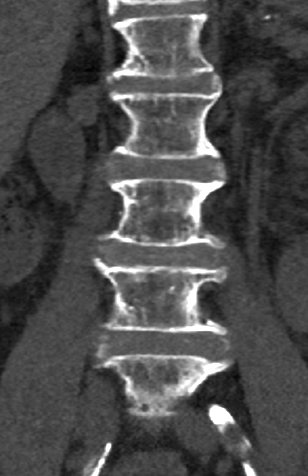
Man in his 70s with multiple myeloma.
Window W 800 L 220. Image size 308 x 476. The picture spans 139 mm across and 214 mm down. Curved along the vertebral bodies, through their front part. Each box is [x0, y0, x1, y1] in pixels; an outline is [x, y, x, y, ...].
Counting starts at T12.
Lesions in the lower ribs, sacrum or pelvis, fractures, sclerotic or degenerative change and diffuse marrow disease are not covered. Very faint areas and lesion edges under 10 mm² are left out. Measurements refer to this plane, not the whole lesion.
Coronal reconstruction of a spine CT, conventional reconstruction; unenhanced low-dose dual-energy scan.
Vertebrae in view: T12 to L5.
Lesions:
No lytic lesion is recorded on this cut.